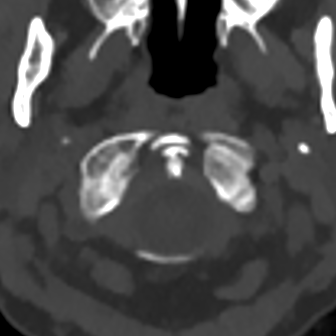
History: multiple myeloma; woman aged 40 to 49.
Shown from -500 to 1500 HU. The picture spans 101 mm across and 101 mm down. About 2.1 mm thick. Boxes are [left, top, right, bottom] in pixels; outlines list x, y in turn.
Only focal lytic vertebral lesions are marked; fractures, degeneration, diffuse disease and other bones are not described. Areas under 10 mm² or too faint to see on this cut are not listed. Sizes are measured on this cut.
Spine CT, axial close-up, virtual monoenergetic reconstruction at 40 keV; non-contrast, dual-layer spectral CT.
Levels in the slice: C1 and C2.
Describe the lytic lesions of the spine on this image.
No focal lytic lesion is marked on this image.